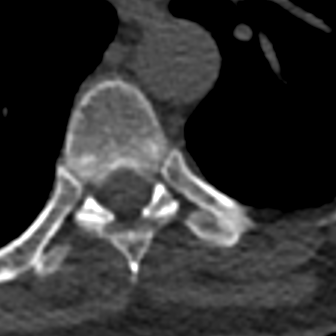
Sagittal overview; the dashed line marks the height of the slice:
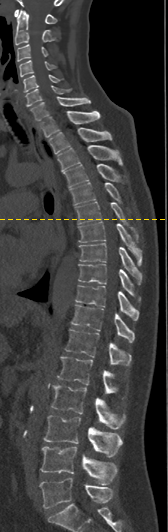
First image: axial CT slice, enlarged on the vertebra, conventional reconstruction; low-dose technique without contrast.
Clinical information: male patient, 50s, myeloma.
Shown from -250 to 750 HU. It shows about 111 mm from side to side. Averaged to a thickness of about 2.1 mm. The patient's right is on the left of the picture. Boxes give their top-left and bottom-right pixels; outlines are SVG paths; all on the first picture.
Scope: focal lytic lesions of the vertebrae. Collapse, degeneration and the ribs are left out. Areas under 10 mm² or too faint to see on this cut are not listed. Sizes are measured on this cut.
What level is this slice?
The slice cuts parts of T6 and T7.
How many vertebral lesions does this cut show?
One focal lytic lesion.
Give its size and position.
- Focal lytic lesion, 6 x 4 mm, at x1=82 y1=105 x2=95 y2=121.